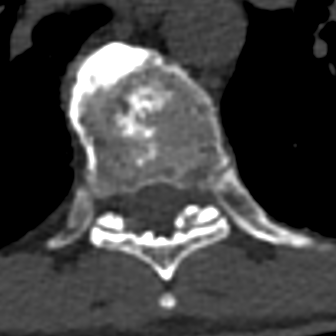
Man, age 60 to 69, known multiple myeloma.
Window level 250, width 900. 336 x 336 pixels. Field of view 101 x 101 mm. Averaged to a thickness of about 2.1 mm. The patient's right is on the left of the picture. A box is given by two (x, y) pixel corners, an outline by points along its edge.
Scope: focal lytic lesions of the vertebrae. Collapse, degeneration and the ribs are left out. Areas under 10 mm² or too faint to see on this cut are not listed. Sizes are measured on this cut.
Axial CT slice, enlarged on the vertebra, conventional reconstruction; low-dose, no contrast.
Thoracic spine.
Levels in the slice: T8 and T9.
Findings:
8 by 4 mm focal lytic lesion, at (184, 166)-(209, 181).